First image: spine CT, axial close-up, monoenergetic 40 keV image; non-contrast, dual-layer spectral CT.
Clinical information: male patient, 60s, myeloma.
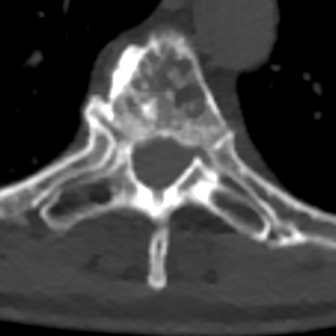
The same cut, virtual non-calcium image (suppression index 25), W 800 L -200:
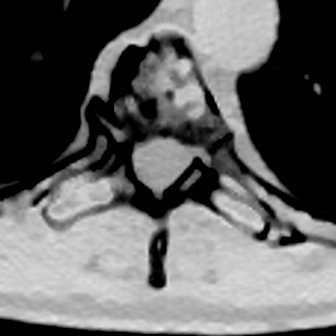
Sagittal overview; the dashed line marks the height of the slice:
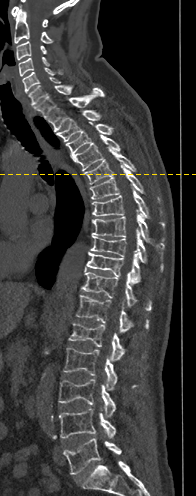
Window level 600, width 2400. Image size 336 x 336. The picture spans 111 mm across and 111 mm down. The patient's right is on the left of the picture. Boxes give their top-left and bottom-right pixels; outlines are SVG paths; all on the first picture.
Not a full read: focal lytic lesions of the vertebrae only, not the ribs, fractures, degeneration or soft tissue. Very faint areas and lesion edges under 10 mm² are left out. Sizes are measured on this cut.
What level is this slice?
The slice cuts parts of T5 and T6.
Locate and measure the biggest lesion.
26 by 14 mm focal lytic lesion, outline M151 53L160 59L172 53L178 61L183 59L189 61V69L183 75L176 67L168 70L166 75L177 89L192 84L204 93V110L197 117H191L187 112L196 107L194 100L176 105L175 93L172 89L164 88L160 91L149 84L147 78L152 77L161 66L159 59L153 63L149 60Z.